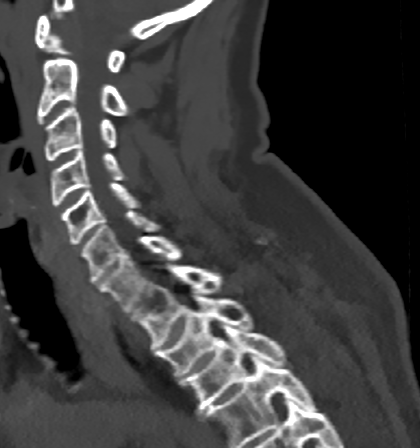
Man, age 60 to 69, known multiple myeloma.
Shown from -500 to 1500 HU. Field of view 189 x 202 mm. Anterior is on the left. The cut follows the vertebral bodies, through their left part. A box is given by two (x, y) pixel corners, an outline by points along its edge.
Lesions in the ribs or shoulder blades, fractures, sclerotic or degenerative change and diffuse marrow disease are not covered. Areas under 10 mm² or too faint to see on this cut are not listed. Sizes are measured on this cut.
Spine CT, sagittal reformat, monoenergetic 40 keV image; low-dose technique without contrast.
The image shows C1 to T5.
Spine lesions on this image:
Focal osteolytic lesion, 5 mm, at (59, 121)-(65, 130). Focal osteolytic lesion, 7 mm, at (63, 169)-(73, 183). Focal osteolytic lesion, 11 mm, at (70, 205)-(88, 225). Focal osteolytic lesion, 8 mm, at (92, 250)-(106, 265). 9 mm focal osteolytic lesion, at (146, 292)-(164, 312). 11 mm focal osteolytic lesion, at (170, 344)-(194, 364). 8 mm focal osteolytic lesion, at (222, 308)-(239, 319). Focal osteolytic lesion, 9 mm, seen as 2 separate areas, of which the first was measured, (202, 376)-(219, 395) and (224, 351)-(232, 361). 15 mm focal osteolytic lesion, outline (234, 405) (240, 407) (247, 413) (247, 418) (253, 426) (253, 430) (246, 436) (241, 433) (243, 424) (241, 419) (230, 413). Partly visible focal osteolytic lesion, at (275, 439)-(286, 447).
Summary: ten focal osteolytic lesions.